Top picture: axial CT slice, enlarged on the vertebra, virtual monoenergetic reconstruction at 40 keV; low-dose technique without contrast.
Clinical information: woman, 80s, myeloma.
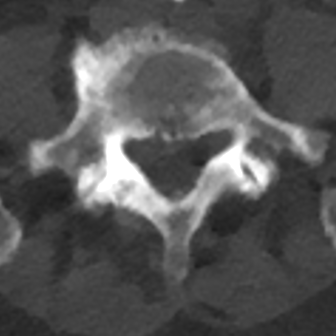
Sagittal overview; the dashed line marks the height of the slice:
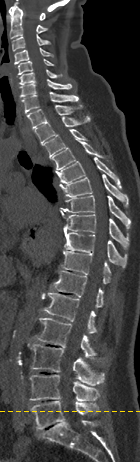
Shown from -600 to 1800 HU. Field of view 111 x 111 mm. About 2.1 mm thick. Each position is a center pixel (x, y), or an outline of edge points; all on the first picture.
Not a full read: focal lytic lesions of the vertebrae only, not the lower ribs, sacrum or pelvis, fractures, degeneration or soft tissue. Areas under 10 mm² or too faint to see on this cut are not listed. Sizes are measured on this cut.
Level: L5.
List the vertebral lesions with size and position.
No lytic lesion is recorded on this cut.